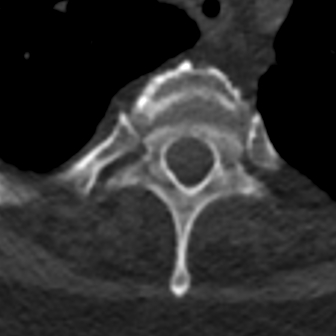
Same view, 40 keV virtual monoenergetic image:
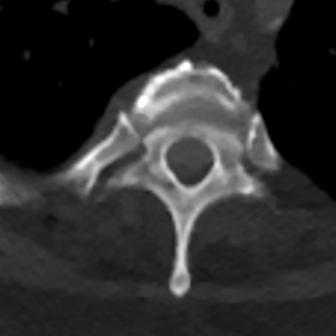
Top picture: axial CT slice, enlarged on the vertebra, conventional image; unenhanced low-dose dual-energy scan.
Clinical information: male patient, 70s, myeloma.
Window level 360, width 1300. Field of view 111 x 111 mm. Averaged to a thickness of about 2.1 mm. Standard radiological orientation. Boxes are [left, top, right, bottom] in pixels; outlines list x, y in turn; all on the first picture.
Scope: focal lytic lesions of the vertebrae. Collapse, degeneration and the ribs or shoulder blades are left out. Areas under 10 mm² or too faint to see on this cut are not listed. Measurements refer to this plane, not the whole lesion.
The slice lies in the thoracic spine.
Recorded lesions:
No lytic lesion is recorded on this cut.